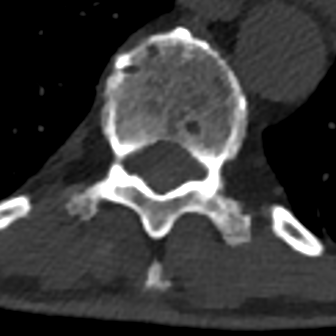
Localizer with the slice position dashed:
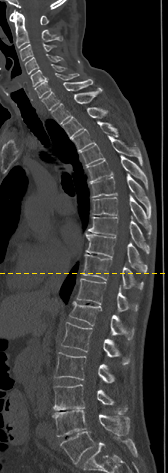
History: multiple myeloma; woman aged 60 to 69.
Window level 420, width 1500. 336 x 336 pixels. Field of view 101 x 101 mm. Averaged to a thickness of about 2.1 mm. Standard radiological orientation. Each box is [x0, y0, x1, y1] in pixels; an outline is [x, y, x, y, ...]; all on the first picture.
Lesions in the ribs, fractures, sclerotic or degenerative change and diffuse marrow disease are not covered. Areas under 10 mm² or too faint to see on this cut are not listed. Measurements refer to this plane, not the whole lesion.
Top picture: axial CT of the spine, zoomed in, monoenergetic 40 keV image; low-dose, no contrast.
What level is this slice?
The slice passes through T10.
The vertebra's cross-section is at [68, 30, 250, 241].
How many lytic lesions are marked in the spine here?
Two focal osteolytic lesions.
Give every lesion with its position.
- 0.5 x 0.4 cm focal osteolytic lesion, at [187, 121, 200, 134].
- 0.6 x 0.4 cm focal osteolytic lesion, at [190, 94, 208, 109].